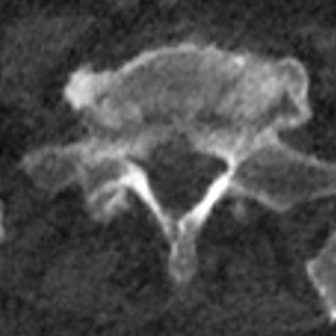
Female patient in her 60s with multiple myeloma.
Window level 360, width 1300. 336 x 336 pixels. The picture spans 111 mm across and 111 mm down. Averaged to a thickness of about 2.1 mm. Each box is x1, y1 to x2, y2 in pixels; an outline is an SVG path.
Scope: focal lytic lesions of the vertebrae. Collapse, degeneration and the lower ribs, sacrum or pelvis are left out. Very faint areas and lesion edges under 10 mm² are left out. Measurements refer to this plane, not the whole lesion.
Transverse CT image centered on the spine, standard (polyenergetic) image; low-dose technique without contrast.
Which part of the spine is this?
The slice lies in the lumbar spine.
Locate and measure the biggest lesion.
No lytic lesion was outlined on this cut.